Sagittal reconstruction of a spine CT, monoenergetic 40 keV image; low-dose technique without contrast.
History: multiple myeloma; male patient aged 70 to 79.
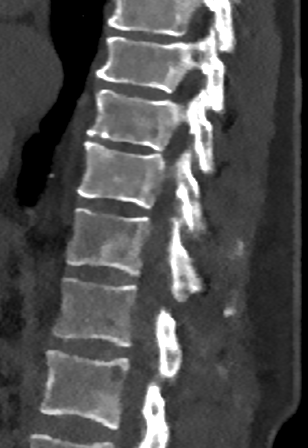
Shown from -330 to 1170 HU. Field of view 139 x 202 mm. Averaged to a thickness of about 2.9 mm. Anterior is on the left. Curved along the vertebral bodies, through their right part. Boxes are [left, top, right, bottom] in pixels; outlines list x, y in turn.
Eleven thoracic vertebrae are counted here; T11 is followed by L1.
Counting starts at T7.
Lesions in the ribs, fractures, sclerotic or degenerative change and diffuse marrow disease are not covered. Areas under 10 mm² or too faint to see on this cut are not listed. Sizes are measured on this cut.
The image shows T7 to L3.
Levels:
T7: [108, 0, 233, 50]; T8: [97, 29, 222, 110]; T9: [87, 89, 212, 173]; T10: [78, 142, 203, 234]; T11: [67, 209, 199, 299]; L1: [52, 278, 179, 377]; L2: [40, 350, 166, 447]; L3: [30, 434, 112, 447]
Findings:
- Focal lytic lesion, 0.7 x 0.4 cm, at [111, 366, 120, 379].